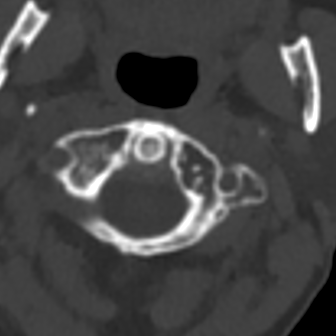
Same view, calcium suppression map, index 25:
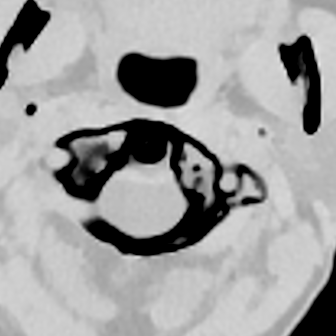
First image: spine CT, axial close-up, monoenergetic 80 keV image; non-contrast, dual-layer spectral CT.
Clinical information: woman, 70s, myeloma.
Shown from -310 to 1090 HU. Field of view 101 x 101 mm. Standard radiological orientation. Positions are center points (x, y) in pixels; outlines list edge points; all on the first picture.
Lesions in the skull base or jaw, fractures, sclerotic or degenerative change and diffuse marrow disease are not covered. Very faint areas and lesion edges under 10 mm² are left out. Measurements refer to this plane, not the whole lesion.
The slice cuts parts of C1 and C2.
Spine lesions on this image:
Focal lytic lesion, 11 mm, outline (187, 146) (199, 152) (211, 165) (203, 171) (199, 164) (193, 164) (189, 169) (191, 176) (188, 181) (184, 169).
Summary: one focal lytic lesion.